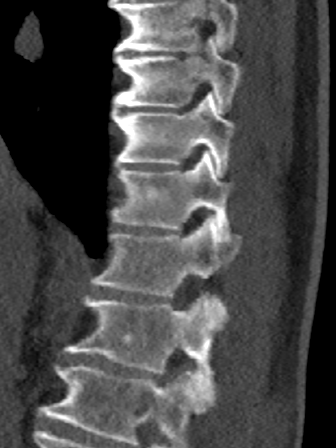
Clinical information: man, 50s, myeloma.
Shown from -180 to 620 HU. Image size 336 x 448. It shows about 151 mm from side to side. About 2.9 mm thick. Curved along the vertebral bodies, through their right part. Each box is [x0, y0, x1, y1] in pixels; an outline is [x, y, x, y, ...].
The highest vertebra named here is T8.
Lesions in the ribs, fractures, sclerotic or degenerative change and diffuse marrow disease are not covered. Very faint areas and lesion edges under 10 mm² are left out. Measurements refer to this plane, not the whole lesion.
Spine CT, sagittal reformat, virtual monoenergetic reconstruction at 80 keV; unenhanced low-dose dual-energy scan.
Vertebrae in view: T8 to L3.
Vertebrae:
T8: [111, 0, 237, 50]; T9: [114, 39, 240, 112]; T10: [112, 93, 233, 175]; T11: [112, 152, 231, 237]; T12: [91, 216, 239, 320]; L1: [65, 295, 217, 411]; L2: [41, 366, 194, 447]; L3: [34, 431, 165, 447]
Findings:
| Label | Size on this cut | Position |
|---|---|---|
| osteolytic lesion | 10 x 3 mm | [152, 62, 174, 68] |
| osteolytic lesion | 4 x 3 mm | [167, 93, 176, 100] |
| osteolytic lesion | 8 x 3 mm | [152, 179, 168, 186] |
| osteolytic lesion | 7 x 6 mm | [197, 251, 211, 264] |